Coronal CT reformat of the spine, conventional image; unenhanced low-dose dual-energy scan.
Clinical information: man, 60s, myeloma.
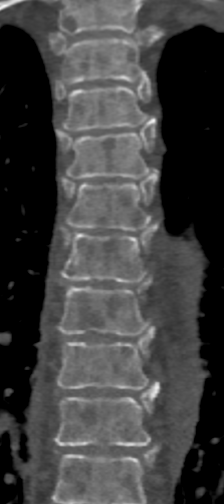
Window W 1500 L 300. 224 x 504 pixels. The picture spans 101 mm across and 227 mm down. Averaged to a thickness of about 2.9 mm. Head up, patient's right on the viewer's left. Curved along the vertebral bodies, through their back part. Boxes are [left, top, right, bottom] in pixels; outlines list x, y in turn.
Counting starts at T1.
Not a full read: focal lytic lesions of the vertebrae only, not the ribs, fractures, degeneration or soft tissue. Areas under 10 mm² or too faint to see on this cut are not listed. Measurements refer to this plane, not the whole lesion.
Vertebrae in view: T1 to T10.
Lesions:
7 x 6 mm osteolytic lesion, at [64, 17, 76, 31]. Osteolytic lesion, 4 x 4 mm, at [81, 60, 89, 68]. 5 x 3 mm osteolytic lesion, at [97, 55, 106, 62]. Osteolytic lesion, 5 x 3 mm, at [127, 51, 135, 58]. Osteolytic lesion, 15 x 7 mm, at [101, 139, 115, 171]. Osteolytic lesion, 9 x 6 mm, at [117, 190, 130, 206]. 6 x 4 mm osteolytic lesion, at [133, 212, 141, 223]. 22 x 9 mm osteolytic lesion, at [76, 239, 121, 259]. Osteolytic lesion, 14 x 11 mm, at [79, 304, 104, 329]. Osteolytic lesion, 11 x 7 mm, at [105, 294, 119, 317]. 5 x 3 mm osteolytic lesion, at [122, 348, 132, 354]. Osteolytic lesion, 9 x 7 mm, at [80, 406, 96, 425]. Osteolytic lesion, 15 x 9 mm, seen as 2 separate areas, of which the first was measured, outline [69, 465, 74, 465, 74, 467, 70, 469, 72, 473, 79, 474, 83, 478, 82, 482, 85, 485, 85, 490, 82, 494, 77, 494, 74, 489, 77, 485, 76, 481, 64, 480, 58, 477, 64, 474, 64, 467] and [83, 467, 91, 477]. Osteolytic lesion, 13 x 5 mm, at [122, 475, 138, 502].
Summary: 14 osteolytic lesions. The largest measures 22 x 9 mm.